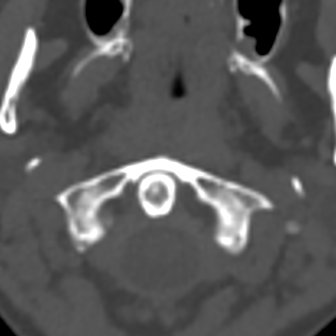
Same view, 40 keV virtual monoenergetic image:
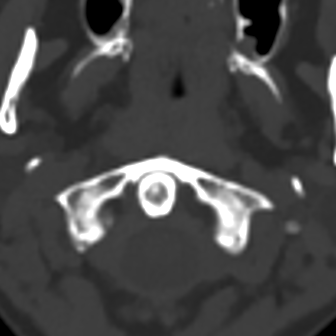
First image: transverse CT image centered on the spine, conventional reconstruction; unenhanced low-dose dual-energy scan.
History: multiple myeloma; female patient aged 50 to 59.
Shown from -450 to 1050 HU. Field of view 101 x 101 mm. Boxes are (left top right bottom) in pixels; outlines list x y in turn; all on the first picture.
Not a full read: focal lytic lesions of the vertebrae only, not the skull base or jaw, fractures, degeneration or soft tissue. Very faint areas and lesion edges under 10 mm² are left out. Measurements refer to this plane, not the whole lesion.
Levels in the slice: C1 and C2.
C1 lies at (58 156 271 253).
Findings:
No focal lytic lesion is marked on this image.